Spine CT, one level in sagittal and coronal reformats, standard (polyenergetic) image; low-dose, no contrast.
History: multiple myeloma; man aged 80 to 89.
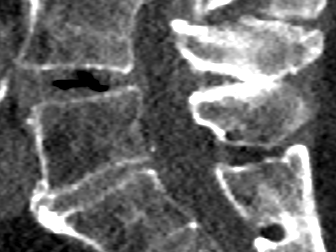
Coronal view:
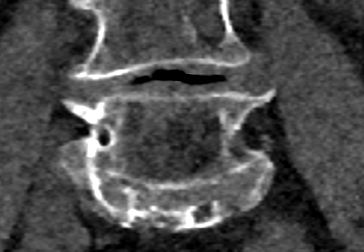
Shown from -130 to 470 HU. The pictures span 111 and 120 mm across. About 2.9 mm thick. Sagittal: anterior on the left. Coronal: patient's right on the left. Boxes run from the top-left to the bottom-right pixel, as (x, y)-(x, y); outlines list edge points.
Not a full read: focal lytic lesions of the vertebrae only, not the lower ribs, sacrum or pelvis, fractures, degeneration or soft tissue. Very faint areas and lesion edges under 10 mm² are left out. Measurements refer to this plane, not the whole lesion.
The pictures show the lumbar spine.
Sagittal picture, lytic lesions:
10 x 7 mm focal osteolytic lesion, outline (42, 32) (47, 34) (49, 50) (46, 58) (38, 62) (27, 52) (30, 48) (30, 40).
13 x 9 mm focal osteolytic lesion, outline (54, 127) (68, 137) (70, 150) (67, 164) (52, 163) (42, 143) (47, 138) (48, 131).
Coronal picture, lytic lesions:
- Partly shown focal osteolytic lesion, outline (199, 0) (216, 0) (216, 9) (225, 28) (221, 39) (213, 47) (205, 43) (198, 35) (199, 32) (209, 33) (211, 30) (210, 22) (198, 11).
- 21 x 12 mm focal osteolytic lesion, in 3 parts (size of the first), outline (170, 120) (190, 127) (192, 138) (196, 142) (203, 142) (207, 146) (216, 148) (213, 160) (206, 167) (198, 172) (191, 172) (190, 160) (185, 151) (173, 155) (166, 142) (155, 140) (163, 135) (167, 121), outline (202, 112) (207, 112) (218, 119) (219, 134) (216, 137) (200, 138) (199, 131) (202, 125) (199, 122) (199, 114) and outline (233, 135) (238, 135) (244, 142) (245, 155) (243, 157) (237, 158) (229, 151) (229, 141).